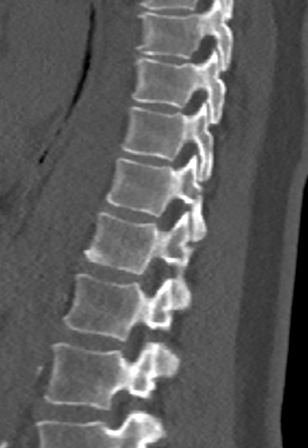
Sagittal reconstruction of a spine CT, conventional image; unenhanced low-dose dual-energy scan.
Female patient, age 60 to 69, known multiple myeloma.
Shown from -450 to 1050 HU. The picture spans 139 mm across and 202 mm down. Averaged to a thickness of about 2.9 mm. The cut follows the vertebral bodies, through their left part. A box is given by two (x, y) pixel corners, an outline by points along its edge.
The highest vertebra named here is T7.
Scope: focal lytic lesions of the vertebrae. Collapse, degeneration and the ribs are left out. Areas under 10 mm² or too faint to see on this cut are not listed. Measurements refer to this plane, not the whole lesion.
The image shows T7 to L3.
Levels:
T7: (142, 0)-(232, 18)
T8: (138, 0)-(232, 69)
T9: (131, 52)-(225, 123)
T10: (122, 104)-(212, 179)
T11: (107, 156)-(206, 239)
T12: (85, 213)-(193, 305)
L1: (64, 273)-(178, 368)
L2: (44, 342)-(166, 409)
L3: (36, 410)-(158, 447)
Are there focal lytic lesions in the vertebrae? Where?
1.0 x 0.8 cm focal lytic lesion, in 2 parts (size of the first), (99, 291)-(121, 309) and (86, 282)-(95, 295).
Total: one focal lytic lesion.